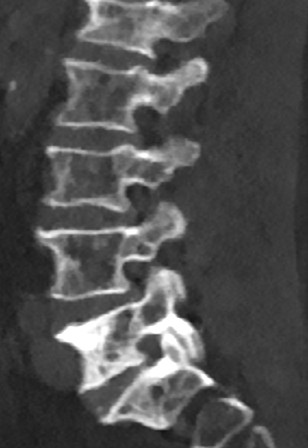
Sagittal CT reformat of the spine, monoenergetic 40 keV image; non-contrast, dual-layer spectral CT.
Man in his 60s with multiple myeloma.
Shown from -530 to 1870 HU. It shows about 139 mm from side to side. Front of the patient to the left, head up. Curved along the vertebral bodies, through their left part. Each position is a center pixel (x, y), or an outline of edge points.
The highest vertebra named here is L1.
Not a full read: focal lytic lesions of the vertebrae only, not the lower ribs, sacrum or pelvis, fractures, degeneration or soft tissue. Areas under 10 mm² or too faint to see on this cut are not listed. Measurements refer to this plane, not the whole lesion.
Levels shown: L1 to L5.
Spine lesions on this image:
11 x 5 mm focal lytic lesion, in 2 parts (size of the first), center (113, 11) and center (125, 23). 27 x 16 mm focal lytic lesion, in 2 parts (size of the first), outline (125, 81) (138, 82) (136, 88) (126, 94) (126, 100) (115, 108) (119, 112) (119, 115) (111, 118) (92, 119) (88, 102) (81, 100) (81, 90) (86, 86) (92, 91) (95, 89) (100, 90) (98, 110) (101, 115) (104, 115) (108, 96) (119, 84) and center (104, 78). Focal lytic lesion, 28 x 20 mm, outline (73, 154) (86, 158) (87, 168) (95, 174) (99, 171) (101, 157) (110, 157) (115, 175) (111, 187) (115, 191) (113, 193) (93, 193) (90, 197) (65, 199) (66, 185) (75, 183) (70, 171). Focal lytic lesion, 28 x 24 mm, outline (116, 233) (121, 234) (121, 238) (117, 243) (117, 250) (110, 257) (109, 264) (113, 266) (111, 277) (104, 283) (105, 287) (95, 285) (79, 268) (81, 265) (79, 258) (66, 252) (68, 238) (71, 236) (76, 246) (80, 247) (83, 242) (82, 238) (89, 236) (91, 238) (90, 247) (93, 250) (99, 250) (106, 246) (112, 234).
Total: four focal lytic lesions.